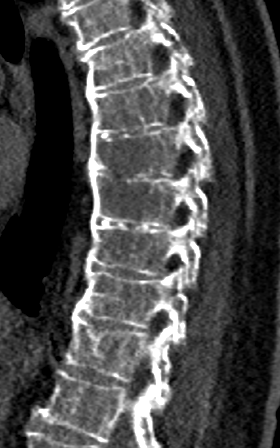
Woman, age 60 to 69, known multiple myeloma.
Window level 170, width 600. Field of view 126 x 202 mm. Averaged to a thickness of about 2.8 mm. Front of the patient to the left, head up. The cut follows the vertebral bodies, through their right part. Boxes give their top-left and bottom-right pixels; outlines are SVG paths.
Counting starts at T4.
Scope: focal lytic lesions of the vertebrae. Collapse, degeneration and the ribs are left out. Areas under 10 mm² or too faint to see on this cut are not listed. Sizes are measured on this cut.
Spine CT, sagittal reformat, conventional reconstruction; low-dose, no contrast.
Levels shown: T4 to L1.
Lesions:
- Focal osteolytic lesion, 12 mm, at x1=78 y1=15 x2=91 y2=39.
- Focal osteolytic lesion, 28 mm, seen as 3 separate areas, of which the first was measured, outline M104 179L130 185L145 183L149 193L160 195V204L153 209L142 210L140 219L119 217L116 212L102 206L100 187Z, outline M117 139H146V142L151 146L147 154V167L136 173L110 170L100 158L98 143L107 142L111 145Z and x1=163 y1=195 x2=172 y2=202.
- Focal osteolytic lesion, 21 mm, outline M115 230L129 231L136 240L139 237H143L141 249L136 252H131L127 258L123 256L119 259L111 256L107 249L100 251L105 242L100 234L102 233L104 236H107Z.
- Focal osteolytic lesion, 8 mm, seen as 2 separate areas, of which the first was measured, x1=96 y1=276 x2=108 y2=291 and x1=121 y1=285 x2=130 y2=300.